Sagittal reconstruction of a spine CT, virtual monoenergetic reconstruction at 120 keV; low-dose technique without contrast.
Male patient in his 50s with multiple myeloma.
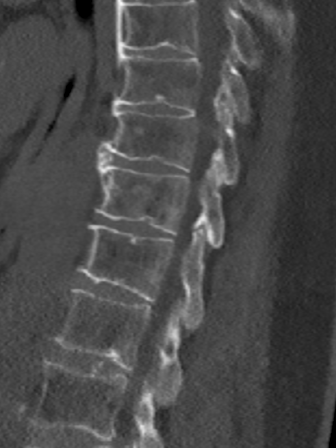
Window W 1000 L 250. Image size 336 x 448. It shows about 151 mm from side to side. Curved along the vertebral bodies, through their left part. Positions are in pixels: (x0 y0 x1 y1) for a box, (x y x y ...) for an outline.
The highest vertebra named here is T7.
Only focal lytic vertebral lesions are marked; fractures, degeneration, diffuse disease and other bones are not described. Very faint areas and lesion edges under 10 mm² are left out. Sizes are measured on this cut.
The image shows T7 to L2.
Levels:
T7: (117 0 289 40)
T8: (116 0 260 66)
T9: (114 52 250 122)
T10: (103 99 239 185)
T11: (97 152 224 248)
T12: (78 225 204 329)
L1: (55 288 182 403)
L2: (29 361 165 447)
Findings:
[{"label": "focal osteolytic lesion", "size": "9 mm", "location": "(136 10 149 27)"},
{"label": "focal osteolytic lesion", "size": "4 mm", "location": "(188 78 193 86)"},
{"label": "focal osteolytic lesion", "size": "11 mm", "location": "(101 324 122 345)"}]